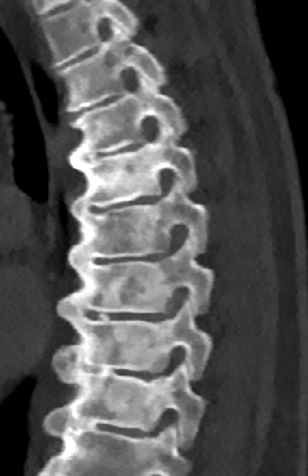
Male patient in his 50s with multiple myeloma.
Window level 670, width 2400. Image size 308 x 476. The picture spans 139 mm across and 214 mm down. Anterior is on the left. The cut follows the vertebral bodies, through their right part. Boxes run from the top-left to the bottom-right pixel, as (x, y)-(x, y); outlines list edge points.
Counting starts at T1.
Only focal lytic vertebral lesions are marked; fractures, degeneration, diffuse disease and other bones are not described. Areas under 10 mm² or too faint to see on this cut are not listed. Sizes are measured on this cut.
Sagittal reconstruction of a spine CT, virtual monoenergetic reconstruction at 40 keV; unenhanced low-dose dual-energy scan.
The image shows T1 to T10.
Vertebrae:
T1: (31, 0)-(72, 13); T2: (42, 0)-(136, 66); T3: (59, 25)-(166, 110); T4: (70, 79)-(186, 162); T5: (70, 126)-(196, 209); T6: (71, 181)-(206, 257); T7: (69, 239)-(213, 313); T8: (57, 296)-(212, 378); T9: (44, 347)-(204, 446); T10: (38, 419)-(188, 475)
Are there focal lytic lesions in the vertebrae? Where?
6 by 4 mm osteolytic lesion, at (77, 19)-(86, 31). 7 by 5 mm osteolytic lesion, at (105, 51)-(116, 66).
Total: two osteolytic lesions.